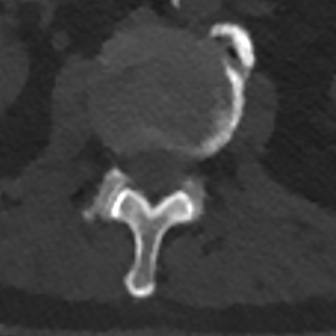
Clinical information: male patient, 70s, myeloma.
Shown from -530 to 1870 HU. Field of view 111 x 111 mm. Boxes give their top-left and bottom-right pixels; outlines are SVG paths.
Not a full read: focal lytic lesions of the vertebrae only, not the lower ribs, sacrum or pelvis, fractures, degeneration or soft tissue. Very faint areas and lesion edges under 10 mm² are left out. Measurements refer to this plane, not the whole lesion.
Axial CT of the spine, zoomed in, 40 keV virtual monoenergetic image; low-dose technique without contrast.
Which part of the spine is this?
Region: lumbar spine.
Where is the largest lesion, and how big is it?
No focal lytic lesion is marked on this image.